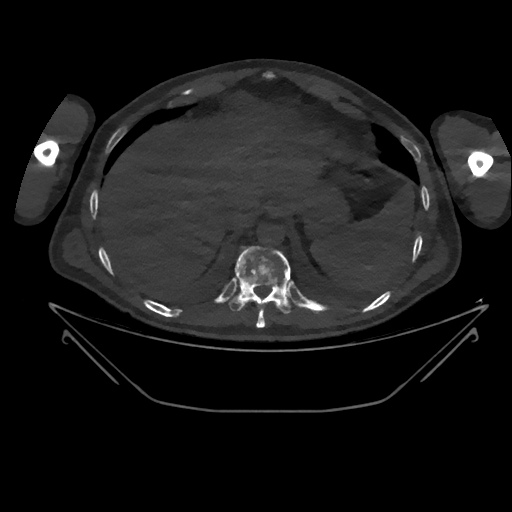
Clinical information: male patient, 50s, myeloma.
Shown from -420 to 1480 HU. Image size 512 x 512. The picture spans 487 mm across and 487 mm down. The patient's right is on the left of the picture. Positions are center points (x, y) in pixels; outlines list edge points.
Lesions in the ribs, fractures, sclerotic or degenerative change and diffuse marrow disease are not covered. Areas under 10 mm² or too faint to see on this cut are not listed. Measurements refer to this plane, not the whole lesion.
Transverse CT image of the body, virtual monoenergetic reconstruction at 40 keV; low-dose, no contrast.
Region: thoracic spine.
The slice cuts parts of T10 and T11.
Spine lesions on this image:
Focal lytic lesion, 40 by 19 mm, seen as 3 separate areas, of which the first was measured, outline (257, 250) (269, 250) (269, 255) (275, 254) (279, 256) (283, 264) (286, 265) (286, 268) (283, 270) (284, 276) (279, 285) (279, 276) (272, 276) (271, 273) (277, 269) (275, 267) (274, 262) (263, 255) (256, 256) (258, 254) (256, 251), center (252, 267) and center (265, 279).
Total: one focal lytic lesion.